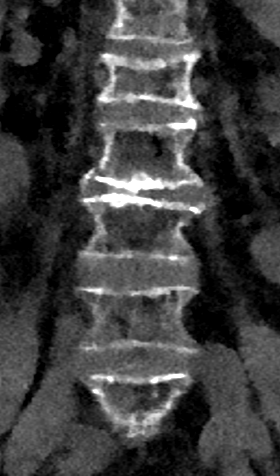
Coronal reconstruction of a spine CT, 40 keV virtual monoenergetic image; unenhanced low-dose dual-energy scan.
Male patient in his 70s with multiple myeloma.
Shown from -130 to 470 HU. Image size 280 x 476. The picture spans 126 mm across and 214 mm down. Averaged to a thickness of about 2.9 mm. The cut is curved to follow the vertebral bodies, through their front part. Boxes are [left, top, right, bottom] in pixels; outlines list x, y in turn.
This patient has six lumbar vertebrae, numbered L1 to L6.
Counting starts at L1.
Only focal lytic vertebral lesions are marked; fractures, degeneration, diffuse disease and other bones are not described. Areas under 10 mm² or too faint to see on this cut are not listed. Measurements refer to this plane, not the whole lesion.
The image shows L1 to L6.
Levels:
L1: [108, 0, 189, 43]
L2: [99, 54, 197, 107]
L3: [86, 122, 198, 189]
L4: [83, 195, 198, 259]
L5: [83, 287, 193, 348]
L6: [90, 374, 187, 433]
Lesions:
Lytic lesion, 16 x 7 mm, at [124, 1, 159, 15].
Lytic lesion, 9 x 4 mm, seen as 2 separate areas, of which the first was measured, [156, 89, 174, 97] and [153, 76, 171, 84].
Lytic lesion, 10 x 6 mm, at [149, 135, 162, 155].
Lytic lesion, 35 x 21 mm, outline [129, 205, 140, 209, 148, 205, 152, 210, 175, 211, 178, 220, 173, 226, 168, 222, 166, 230, 157, 235, 157, 244, 150, 251, 122, 246, 108, 249, 108, 233, 105, 228, 107, 219, 104, 213, 107, 208, 117, 213].
Lytic lesion, 14 x 9 mm, outline [112, 311, 123, 318, 126, 317, 130, 324, 131, 326, 126, 337, 121, 337, 119, 331, 120, 327, 117, 323, 110, 322, 109, 326, 106, 327, 106, 323, 110, 320].
Lytic lesion, 15 x 8 mm, at [136, 295, 165, 313].
Lytic lesion, 22 x 15 mm, at [134, 383, 169, 420].